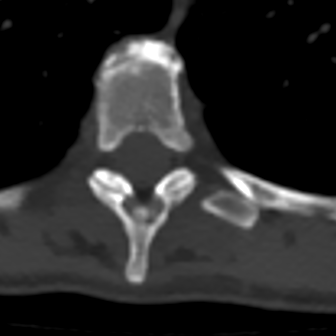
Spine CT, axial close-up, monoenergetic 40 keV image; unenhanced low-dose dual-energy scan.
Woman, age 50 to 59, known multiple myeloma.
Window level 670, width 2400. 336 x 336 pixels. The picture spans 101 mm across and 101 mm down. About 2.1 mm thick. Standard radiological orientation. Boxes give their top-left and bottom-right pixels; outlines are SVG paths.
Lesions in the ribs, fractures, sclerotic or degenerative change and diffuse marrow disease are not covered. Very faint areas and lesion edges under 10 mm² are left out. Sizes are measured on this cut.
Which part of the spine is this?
The slice lies in the thoracic spine.
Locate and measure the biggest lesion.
No lytic lesion is recorded on this cut.